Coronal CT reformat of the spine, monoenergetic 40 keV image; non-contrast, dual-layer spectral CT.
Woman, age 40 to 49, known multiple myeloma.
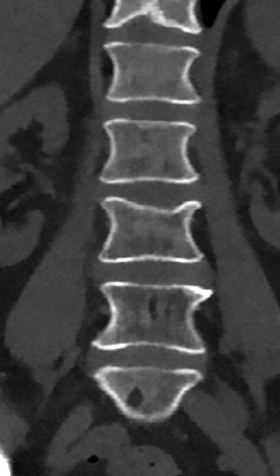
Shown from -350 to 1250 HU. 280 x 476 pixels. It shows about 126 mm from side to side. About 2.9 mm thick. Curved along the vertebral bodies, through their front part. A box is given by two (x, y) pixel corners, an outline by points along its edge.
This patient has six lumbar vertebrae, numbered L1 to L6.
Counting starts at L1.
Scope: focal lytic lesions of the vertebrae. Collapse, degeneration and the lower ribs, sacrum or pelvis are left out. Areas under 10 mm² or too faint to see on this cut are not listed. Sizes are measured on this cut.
The image shows L1 to L6.
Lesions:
Focal osteolytic lesion, 10 by 3 mm, at (149, 295)-(156, 317). Focal osteolytic lesion, 9 by 6 mm, at (127, 387)-(141, 407).
In all, two focal osteolytic lesions on this image.